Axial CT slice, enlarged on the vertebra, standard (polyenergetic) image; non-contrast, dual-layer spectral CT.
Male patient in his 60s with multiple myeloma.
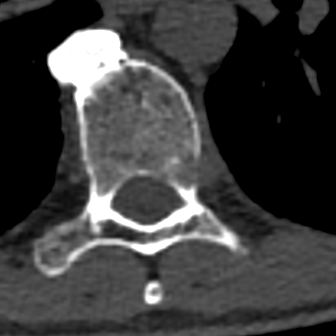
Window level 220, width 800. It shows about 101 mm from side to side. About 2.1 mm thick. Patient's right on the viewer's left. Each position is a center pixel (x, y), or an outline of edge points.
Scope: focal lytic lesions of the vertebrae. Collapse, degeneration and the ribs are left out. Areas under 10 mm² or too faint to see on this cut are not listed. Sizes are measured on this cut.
The slice lies in the thoracic spine.
Lesions:
[{"label": "focal lytic lesion", "size": "10 by 7 mm", "location": "outline (128, 69) (133, 72) (147, 70) (147, 77) (136, 85) (141, 94) (138, 101) (134, 95) (124, 94) (119, 89) (126, 79)"},
{"label": "focal lytic lesion", "size": "9 by 5 mm", "location": "center (185, 168)"}]